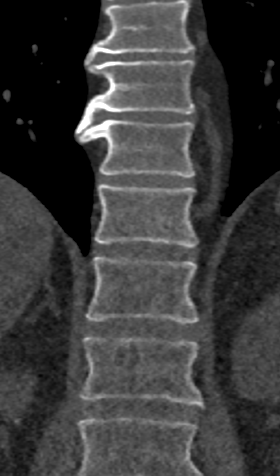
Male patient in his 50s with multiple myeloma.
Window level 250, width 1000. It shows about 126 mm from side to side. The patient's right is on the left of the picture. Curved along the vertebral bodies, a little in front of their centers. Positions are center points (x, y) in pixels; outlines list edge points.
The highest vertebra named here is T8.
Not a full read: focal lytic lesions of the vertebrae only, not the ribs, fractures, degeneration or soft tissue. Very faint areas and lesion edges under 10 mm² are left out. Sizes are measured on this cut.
Spine CT, coronal reformat, standard (polyenergetic) image; low-dose technique without contrast.
The image shows T8 to L2.
Recorded lesions:
11 by 9 mm lytic lesion, at center (127, 357).
Summary: one lytic lesion.